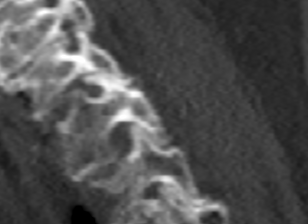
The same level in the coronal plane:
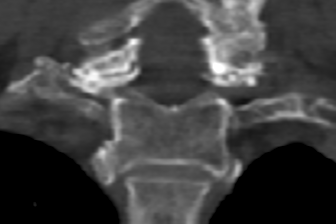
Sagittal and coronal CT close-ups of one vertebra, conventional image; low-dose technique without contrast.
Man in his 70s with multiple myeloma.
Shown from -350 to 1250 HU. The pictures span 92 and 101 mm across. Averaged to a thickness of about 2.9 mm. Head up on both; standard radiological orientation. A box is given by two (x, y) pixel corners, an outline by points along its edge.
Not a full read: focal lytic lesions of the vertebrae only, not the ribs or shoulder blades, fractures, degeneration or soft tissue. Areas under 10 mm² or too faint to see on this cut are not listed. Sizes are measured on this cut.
Cervical and thoracic spine.
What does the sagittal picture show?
| Label | Size on this cut | Position |
|---|---|---|
| focal osteolytic lesion | 8 x 4 mm | (71, 151)-(94, 168) |
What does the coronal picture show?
| Finding | Size | Location |
|---|---|---|
| focal osteolytic lesion | 7 x 4 mm | (196, 106)-(217, 123) |
| focal osteolytic lesion | 7 x 4 mm | (200, 151)-(221, 164) |
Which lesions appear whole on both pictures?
Sagittal (71, 151)-(94, 168) matches coronal (200, 151)-(221, 164); AP 7 mm, transverse 6 mm, craniocaudal 5 mm.